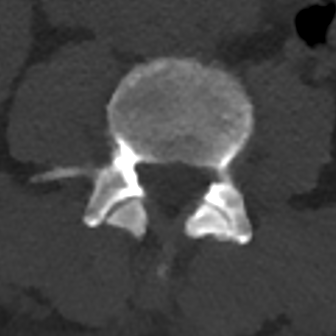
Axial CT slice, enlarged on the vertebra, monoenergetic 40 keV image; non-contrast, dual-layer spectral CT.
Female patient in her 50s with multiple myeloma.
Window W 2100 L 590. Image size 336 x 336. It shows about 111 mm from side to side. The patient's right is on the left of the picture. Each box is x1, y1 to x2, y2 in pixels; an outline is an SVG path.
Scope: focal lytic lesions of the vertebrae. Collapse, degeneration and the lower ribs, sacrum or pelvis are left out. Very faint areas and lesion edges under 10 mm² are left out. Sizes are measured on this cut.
Region: lumbar spine.
Recorded lesions:
No focal lytic lesion is marked on this image.